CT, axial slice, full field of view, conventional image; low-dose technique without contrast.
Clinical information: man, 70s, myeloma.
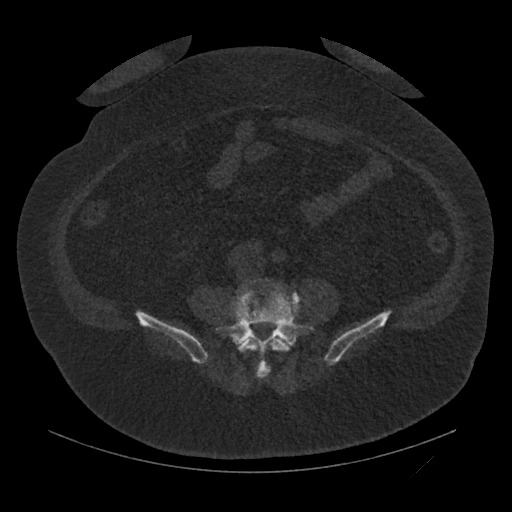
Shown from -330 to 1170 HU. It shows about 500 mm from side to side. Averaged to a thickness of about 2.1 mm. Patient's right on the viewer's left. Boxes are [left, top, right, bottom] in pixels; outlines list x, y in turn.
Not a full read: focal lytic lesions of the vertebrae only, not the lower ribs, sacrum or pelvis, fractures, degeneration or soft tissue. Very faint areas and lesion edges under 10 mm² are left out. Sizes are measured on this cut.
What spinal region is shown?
Lumbar spine.
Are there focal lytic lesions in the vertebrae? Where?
No lytic lesion is recorded on this cut.